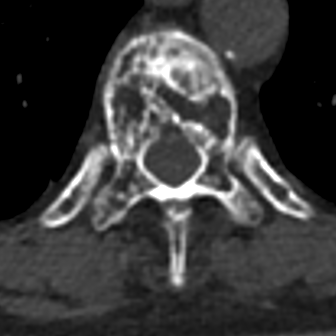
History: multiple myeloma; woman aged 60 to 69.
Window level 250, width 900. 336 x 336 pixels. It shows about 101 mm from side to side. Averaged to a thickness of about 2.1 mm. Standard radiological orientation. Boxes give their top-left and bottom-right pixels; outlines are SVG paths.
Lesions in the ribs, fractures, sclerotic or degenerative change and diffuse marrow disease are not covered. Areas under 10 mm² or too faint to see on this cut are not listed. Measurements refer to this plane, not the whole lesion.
Transverse CT image centered on the spine, conventional reconstruction; low-dose, no contrast.
Region: thoracic spine.
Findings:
- 25 by 12 mm lytic lesion, in 3 parts (size of the first), outline M161 84L195 104L203 103L207 97H222L227 102L230 112L226 135L219 138L204 123L196 119H184L157 92Z, x1=114 y1=79 x2=145 y2=124 and x1=120 y1=46 x2=144 y2=72.
- 10 by 5 mm lytic lesion, outline M130 162L136 165L134 180L125 190H118L114 186V180L123 177Z.
- 10 by 5 mm lytic lesion, outline M215 157L220 160V171L230 183L227 189L220 187L221 179L208 171V165Z.